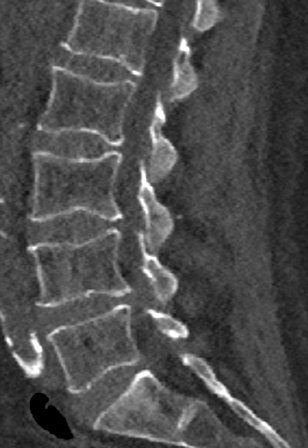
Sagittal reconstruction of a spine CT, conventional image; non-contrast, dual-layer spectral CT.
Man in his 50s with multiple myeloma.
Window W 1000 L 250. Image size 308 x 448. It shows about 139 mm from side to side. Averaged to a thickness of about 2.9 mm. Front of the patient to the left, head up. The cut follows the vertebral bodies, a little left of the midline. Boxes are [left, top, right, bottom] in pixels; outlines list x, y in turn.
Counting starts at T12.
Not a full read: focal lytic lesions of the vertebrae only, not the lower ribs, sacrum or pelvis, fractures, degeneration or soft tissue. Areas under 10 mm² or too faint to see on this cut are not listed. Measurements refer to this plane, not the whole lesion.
Levels shown: T12 to L5.
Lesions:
5 mm focal lytic lesion, at [98, 187, 108, 193].
6 mm focal lytic lesion, at [39, 255, 51, 264].
8 mm focal lytic lesion, at [103, 264, 114, 280].
7 mm focal lytic lesion, at [81, 335, 92, 347].
12 mm focal lytic lesion, at [115, 327, 127, 352]; attenuation near 20 HU.